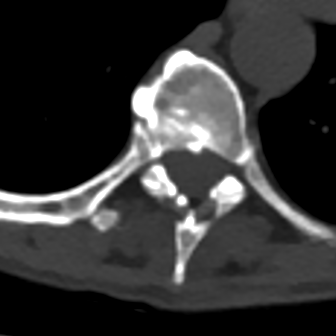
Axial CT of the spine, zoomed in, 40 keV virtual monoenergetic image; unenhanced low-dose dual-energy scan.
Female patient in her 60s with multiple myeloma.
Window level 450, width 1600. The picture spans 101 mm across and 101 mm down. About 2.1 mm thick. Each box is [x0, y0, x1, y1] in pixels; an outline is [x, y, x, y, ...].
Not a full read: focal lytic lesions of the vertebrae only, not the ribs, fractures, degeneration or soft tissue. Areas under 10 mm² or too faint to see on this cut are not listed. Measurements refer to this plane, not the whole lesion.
The slice lies in the thoracic spine.
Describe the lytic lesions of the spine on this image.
No lytic lesion is recorded on this cut.